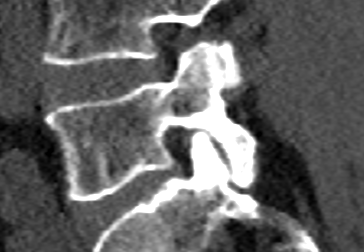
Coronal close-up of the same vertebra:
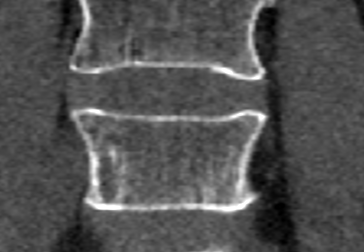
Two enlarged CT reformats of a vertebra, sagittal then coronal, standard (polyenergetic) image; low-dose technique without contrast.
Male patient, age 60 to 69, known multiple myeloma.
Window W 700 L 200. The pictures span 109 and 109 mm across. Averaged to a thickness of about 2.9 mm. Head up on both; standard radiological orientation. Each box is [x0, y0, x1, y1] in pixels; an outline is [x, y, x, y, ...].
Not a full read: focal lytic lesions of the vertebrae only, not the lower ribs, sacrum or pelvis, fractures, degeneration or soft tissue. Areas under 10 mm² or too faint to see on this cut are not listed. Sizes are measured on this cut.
Lumbar spine.
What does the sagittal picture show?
| Finding | Size | Location |
|---|---|---|
| osteolytic lesion | 10 x 6 mm | [77, 156, 99, 189] |
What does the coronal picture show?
| Label | Size on this cut | Position |
|---|---|---|
| osteolytic lesion | 10 x 5 mm | [99, 166, 114, 198] |
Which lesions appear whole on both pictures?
Sagittal [77, 156, 99, 189] matches coronal [99, 166, 114, 198]; AP 7 mm, transverse 5 mm, craniocaudal 10 mm.